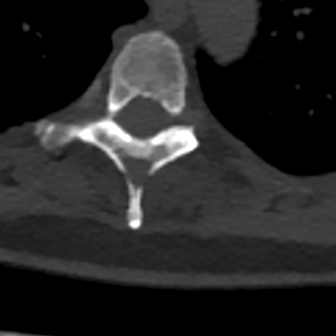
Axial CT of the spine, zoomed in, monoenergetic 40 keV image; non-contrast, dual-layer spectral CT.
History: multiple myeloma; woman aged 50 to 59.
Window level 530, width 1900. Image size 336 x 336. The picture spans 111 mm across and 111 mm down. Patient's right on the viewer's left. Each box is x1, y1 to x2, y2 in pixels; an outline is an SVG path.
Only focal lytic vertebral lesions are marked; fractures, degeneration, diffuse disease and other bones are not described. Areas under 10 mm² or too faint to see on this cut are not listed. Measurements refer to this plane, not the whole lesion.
The slice lies in the thoracic spine.
Vertebra: x1=43 y1=34 x2=198 y2=228.
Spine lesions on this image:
Lytic lesion, 10 x 8 mm, at x1=124 y1=156 x2=150 y2=183.
Total: one lytic lesion.